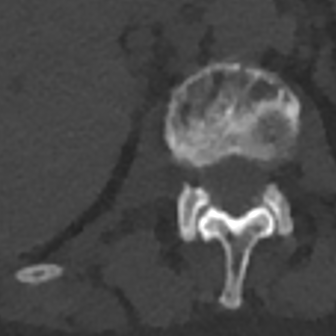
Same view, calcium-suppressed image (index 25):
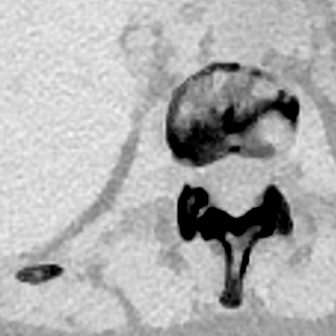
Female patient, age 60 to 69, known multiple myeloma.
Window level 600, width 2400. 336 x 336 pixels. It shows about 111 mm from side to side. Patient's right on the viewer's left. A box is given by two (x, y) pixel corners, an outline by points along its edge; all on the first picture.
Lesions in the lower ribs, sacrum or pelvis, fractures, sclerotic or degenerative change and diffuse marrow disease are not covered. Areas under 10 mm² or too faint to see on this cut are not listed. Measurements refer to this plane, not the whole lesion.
Top picture: spine CT, axial close-up, 40 keV virtual monoenergetic image; unenhanced low-dose dual-energy scan.
The slice lies in the lumbar spine.
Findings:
[{"label": "lytic lesion", "size": "10 x 6 mm", "location": "in 3 parts (size of the first), (249, 81)-(277, 100), outline (215, 72) (220, 72) (224, 76) (224, 82) (219, 87) (218, 94) (205, 103) (204, 98) (213, 85) and (181, 103)-(191, 123)"}]